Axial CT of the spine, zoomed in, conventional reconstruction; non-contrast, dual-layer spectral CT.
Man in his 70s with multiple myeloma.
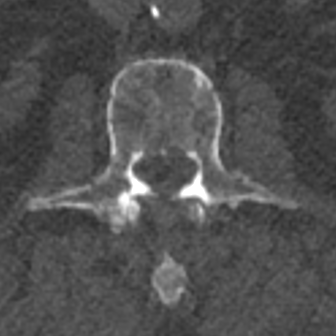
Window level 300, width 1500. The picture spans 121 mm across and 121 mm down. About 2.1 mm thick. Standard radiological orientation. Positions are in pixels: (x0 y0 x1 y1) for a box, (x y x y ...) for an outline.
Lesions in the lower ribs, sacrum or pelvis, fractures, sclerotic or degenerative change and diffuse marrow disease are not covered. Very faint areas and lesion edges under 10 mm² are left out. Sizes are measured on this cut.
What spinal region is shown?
Region: lumbar spine.
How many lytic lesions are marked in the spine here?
Two focal osteolytic lesions.
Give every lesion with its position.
- Focal osteolytic lesion, 14 x 11 mm, at (115 98 147 129); mean about 30 HU.
- Focal osteolytic lesion, 10 x 8 mm, at (153 68 174 94); mean about 30 HU.